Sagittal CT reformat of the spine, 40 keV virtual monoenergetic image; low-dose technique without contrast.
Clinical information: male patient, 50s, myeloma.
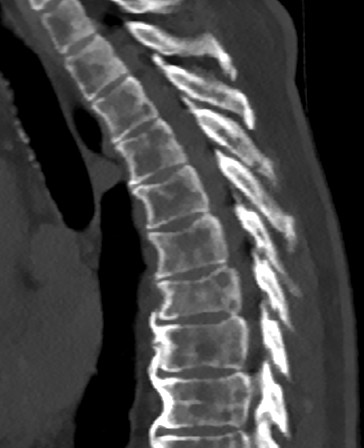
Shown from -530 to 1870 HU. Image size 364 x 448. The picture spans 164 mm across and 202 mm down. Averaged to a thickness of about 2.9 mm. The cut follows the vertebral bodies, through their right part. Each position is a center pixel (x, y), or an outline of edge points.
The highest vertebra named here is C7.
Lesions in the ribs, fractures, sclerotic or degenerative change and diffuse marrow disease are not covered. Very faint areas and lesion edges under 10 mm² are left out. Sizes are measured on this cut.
Levels shown: C7 to T10.
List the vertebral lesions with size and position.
[{"label": "lytic lesion", "size": "1.4 x 0.7 cm", "location": "outline (50, 17) (57, 17) (62, 21) (65, 21) (68, 27) (68, 33) (63, 39) (66, 42) (64, 44) (59, 43) (52, 28) (53, 25) (50, 23)"},
{"label": "lytic lesion", "size": "1.4 x 1.0 cm", "location": "outline (77, 59) (80, 59) (87, 67) (90, 67) (93, 64) (103, 66) (103, 70) (102, 72) (96, 72) (89, 67) (91, 80) (88, 84) (85, 84) (77, 74) (75, 65)"},
{"label": "lytic lesion", "size": "1.7 x 1.2 cm", "location": "outline (122, 90) (131, 94) (136, 99) (133, 102) (131, 113) (137, 115) (129, 123) (128, 127) (120, 127) (119, 116) (115, 107) (109, 104) (109, 98) (119, 97)"},
{"label": "lytic lesion", "size": "2.2 x 1.2 cm", "location": "outline (154, 130) (161, 131) (159, 143) (156, 147) (161, 159) (160, 165) (150, 171) (143, 171) (139, 174) (137, 171) (138, 163) (134, 157) (150, 147) (150, 139) (147, 137) (147, 133)"},
{"label": "lytic lesion", "size": "2.2 x 1.4 cm", "location": "outline (177, 180) (181, 180) (182, 185) (190, 192) (198, 192) (198, 195) (186, 195) (184, 197) (186, 201) (179, 207) (180, 208) (173, 211) (174, 214) (157, 216) (153, 209) (152, 200) (149, 198) (149, 193) (156, 192) (167, 200) (171, 200) (176, 194) (173, 191) (164, 191) (162, 188)"},
{"label": "lytic lesion", "size": "1.9 x 1.5 cm", "location": "outline (198, 227) (207, 229) (209, 241) (203, 246) (213, 254) (213, 258) (210, 260) (202, 258) (199, 247) (193, 249) (192, 260) (187, 259) (186, 253) (177, 248) (177, 236) (184, 233) (192, 235)"},
{"label": "lytic lesion", "size": "0.9 x 0.4 cm", "location": "center (186, 291)"},
{"label": "lytic lesion", "size": "0.5 x 0.3 cm", "location": "center (194, 284)"},
{"label": "lytic lesion", "size": "0.6 x 0.4 cm", "location": "center (216, 298)"},
{"label": "lytic lesion", "size": "0.8 x 0.6 cm", "location": "center (220, 279)"},
{"label": "lytic lesion", "size": "2.2 x 1.2 cm", "location": "seen as 2 separate areas, of which the first was measured, outline (183, 328) (188, 330) (187, 336) (193, 340) (196, 339) (196, 336) (200, 332) (207, 333) (209, 339) (217, 348) (217, 351) (210, 360) (198, 359) (195, 347) (201, 343) (200, 340) (190, 340) (184, 343) (176, 343) (174, 341) (172, 335) and center (180, 357)"},
{"label": "lytic lesion", "size": "1.5 x 1.0 cm", "location": "seen as 3 separate areas, of which the first was measured, outline (200, 383) (207, 385) (207, 388) (211, 391) (213, 397) (213, 403) (209, 403) (206, 406) (207, 415) (195, 415) (189, 411) (191, 405) (202, 404) (204, 402) (197, 399) (193, 391), center (239, 395) and center (225, 415)"},
{"label": "lytic lesion", "size": "partly visible", "location": "seen as 3 separate areas, center (192, 444), center (223, 442) and center (237, 437)"}]